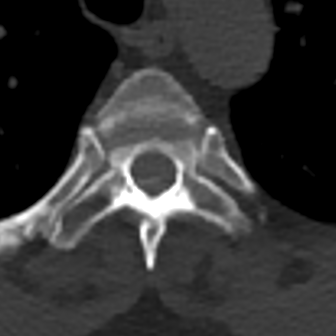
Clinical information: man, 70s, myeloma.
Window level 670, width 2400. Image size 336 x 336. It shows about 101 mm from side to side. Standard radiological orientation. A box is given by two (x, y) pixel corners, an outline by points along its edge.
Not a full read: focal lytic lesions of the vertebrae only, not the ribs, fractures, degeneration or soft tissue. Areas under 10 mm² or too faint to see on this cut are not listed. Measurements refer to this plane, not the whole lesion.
Spine CT, axial close-up, monoenergetic 40 keV image; unenhanced low-dose dual-energy scan.
Region: thoracic spine.
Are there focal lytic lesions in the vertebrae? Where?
No lytic lesion is recorded on this cut.